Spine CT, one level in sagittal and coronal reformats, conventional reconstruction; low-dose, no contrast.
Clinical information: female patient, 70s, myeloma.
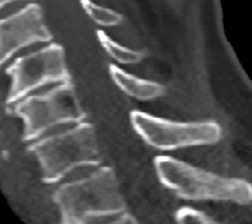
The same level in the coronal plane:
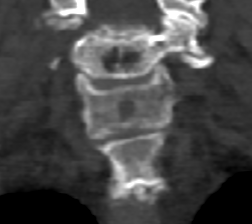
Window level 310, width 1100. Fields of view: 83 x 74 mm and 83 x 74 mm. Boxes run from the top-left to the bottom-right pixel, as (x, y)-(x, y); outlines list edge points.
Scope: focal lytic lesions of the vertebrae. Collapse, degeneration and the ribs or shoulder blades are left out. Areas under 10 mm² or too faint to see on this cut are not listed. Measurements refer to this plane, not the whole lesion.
The pictures show the cervical and thoracic spine.
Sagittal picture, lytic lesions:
[{"label": "osteolytic lesion", "size": "7 x 6 mm", "location": "(24, 58)-(43, 75)"},
{"label": "osteolytic lesion", "size": "8 x 4 mm", "location": "(59, 96)-(76, 115)"},
{"label": "osteolytic lesion", "size": "7 x 5 mm", "location": "(59, 143)-(79, 160)"},
{"label": "osteolytic lesion", "size": "7 x 4 mm", "location": "(80, 192)-(99, 204)"}]
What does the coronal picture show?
[{"label": "osteolytic lesion", "size": "13 x 8 mm", "location": "(101, 47)-(139, 72)"},
{"label": "osteolytic lesion", "size": "6 x 5 mm", "location": "(119, 101)-(133, 116)"}]
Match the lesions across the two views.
The lesion at (59, 96)-(76, 115) (sagittal) is the one at (101, 47)-(139, 72) (coronal): 6 mm front to back, 13 mm side to side, 8 mm tall.
Sagittal (59, 143)-(79, 160) matches coronal (119, 101)-(133, 116); AP 7 mm, transverse 5 mm, craniocaudal 6 mm.